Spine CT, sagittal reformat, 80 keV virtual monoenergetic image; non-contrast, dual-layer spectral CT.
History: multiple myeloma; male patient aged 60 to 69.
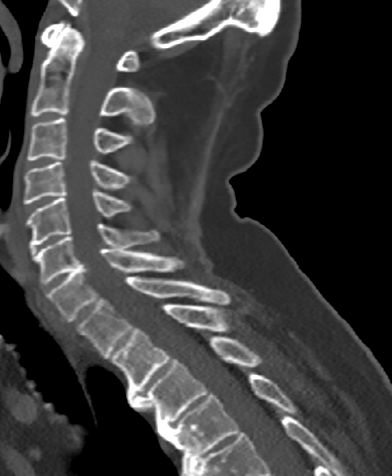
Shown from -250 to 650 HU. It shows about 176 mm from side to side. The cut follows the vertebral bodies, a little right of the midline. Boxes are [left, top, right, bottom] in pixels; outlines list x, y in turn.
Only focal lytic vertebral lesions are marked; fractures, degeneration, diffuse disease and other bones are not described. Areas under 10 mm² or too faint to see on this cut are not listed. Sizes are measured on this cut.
The image shows C1 to T5.
Levels:
C1: [41, 23, 138, 71]
C2: [31, 26, 154, 124]
C3: [28, 118, 131, 159]
C4: [24, 160, 131, 203]
C5: [28, 191, 131, 247]
C6: [32, 223, 159, 283]
C7: [47, 249, 179, 320]
T1: [78, 276, 229, 356]
T2: [112, 304, 226, 402]
T3: [132, 337, 259, 430]
T4: [160, 374, 294, 475]
T5: [194, 417, 345, 475]
Findings:
| Label | Size on this cut | Position |
|---|---|---|
| osteolytic lesion | 7 mm | [110, 94, 124, 106] |
| osteolytic lesion | 7 mm | [39, 221, 53, 234] |
| osteolytic lesion | 5 mm | [64, 255, 70, 264] |